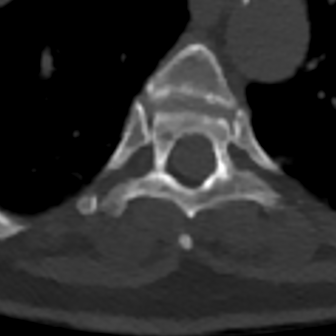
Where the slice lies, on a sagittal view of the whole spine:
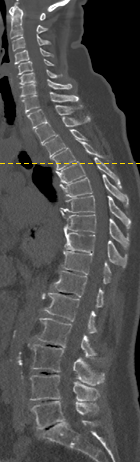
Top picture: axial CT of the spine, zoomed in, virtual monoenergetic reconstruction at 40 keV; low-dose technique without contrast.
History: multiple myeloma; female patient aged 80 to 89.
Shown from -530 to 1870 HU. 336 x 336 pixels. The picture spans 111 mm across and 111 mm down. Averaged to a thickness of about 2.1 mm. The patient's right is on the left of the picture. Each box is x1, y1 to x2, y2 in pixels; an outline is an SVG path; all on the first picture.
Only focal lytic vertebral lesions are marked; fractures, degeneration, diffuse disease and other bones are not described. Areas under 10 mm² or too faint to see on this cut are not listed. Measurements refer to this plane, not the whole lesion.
The slice cuts parts of T5 and T6.
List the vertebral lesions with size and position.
No lytic lesion was outlined on this cut.